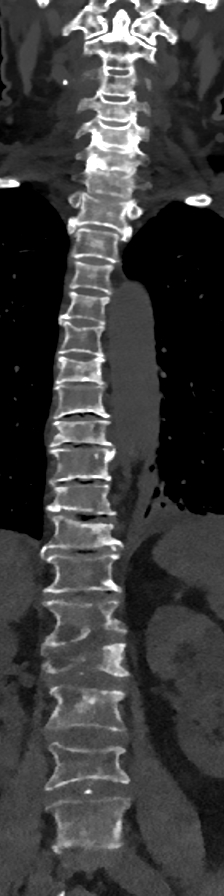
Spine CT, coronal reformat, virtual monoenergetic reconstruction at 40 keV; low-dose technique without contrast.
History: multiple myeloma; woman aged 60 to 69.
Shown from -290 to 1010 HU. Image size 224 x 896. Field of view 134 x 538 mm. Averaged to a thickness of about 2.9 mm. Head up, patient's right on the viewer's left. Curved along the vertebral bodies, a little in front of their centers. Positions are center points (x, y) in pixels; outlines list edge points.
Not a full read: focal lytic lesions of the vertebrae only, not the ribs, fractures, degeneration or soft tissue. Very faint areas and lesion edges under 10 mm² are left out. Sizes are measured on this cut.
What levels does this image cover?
Vertebrae in view: C1 to L5.
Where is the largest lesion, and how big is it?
18 x 7 mm osteolytic lesion, at center (116, 47).
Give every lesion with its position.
18 x 7 mm osteolytic lesion, at center (116, 47).
4 x 3 mm osteolytic lesion, at center (113, 62).
7 x 4 mm osteolytic lesion, at center (110, 81).
11 x 7 mm osteolytic lesion, in 2 parts (size of the first), center (81, 244) and center (108, 246).
11 x 6 mm osteolytic lesion, at center (100, 278).
10 x 8 mm osteolytic lesion, in 2 parts (size of the first), center (95, 309) and center (77, 307).
6 x 5 mm osteolytic lesion, at center (69, 371).
6 x 3 mm osteolytic lesion, at center (96, 426).
14 x 10 mm osteolytic lesion, at center (96, 462).
14 x 9 mm osteolytic lesion, at center (69, 632).
14 x 11 mm osteolytic lesion, at center (69, 698).